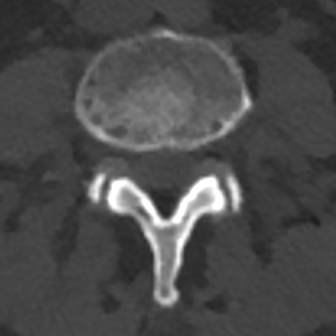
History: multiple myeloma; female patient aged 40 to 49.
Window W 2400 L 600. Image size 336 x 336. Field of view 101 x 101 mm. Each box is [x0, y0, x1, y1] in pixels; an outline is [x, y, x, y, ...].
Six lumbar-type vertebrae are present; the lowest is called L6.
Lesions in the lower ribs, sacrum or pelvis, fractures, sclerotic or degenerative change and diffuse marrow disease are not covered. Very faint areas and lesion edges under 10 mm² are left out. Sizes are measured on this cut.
Axial CT slice, enlarged on the vertebra, virtual monoenergetic reconstruction at 40 keV; non-contrast, dual-layer spectral CT.
Lumbar spine.
Levels in the slice: L4 and L5.
The vertebra's cross-section is at [76, 31, 251, 306].
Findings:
[{"label": "focal osteolytic lesion", "size": "0.6 x 0.4 cm", "location": "[109, 125, 127, 137]"}]